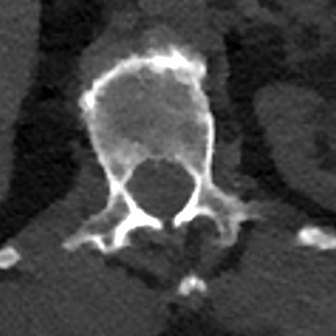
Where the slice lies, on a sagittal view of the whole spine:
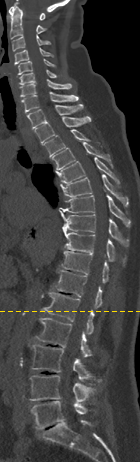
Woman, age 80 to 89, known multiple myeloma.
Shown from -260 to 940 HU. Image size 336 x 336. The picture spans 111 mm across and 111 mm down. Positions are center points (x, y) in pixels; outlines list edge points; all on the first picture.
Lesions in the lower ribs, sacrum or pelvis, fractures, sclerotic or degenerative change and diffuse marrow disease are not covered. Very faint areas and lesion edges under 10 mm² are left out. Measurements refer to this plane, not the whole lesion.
First image: spine CT, axial close-up, 40 keV virtual monoenergetic image; unenhanced low-dose dual-energy scan.
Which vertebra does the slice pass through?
The slice cuts parts of T12 and L1.
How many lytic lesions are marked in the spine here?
No lytic lesion was outlined on this cut.